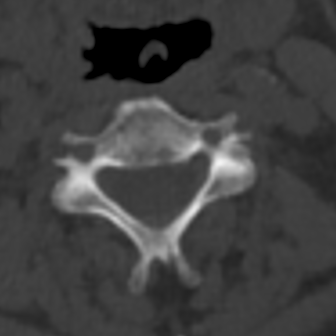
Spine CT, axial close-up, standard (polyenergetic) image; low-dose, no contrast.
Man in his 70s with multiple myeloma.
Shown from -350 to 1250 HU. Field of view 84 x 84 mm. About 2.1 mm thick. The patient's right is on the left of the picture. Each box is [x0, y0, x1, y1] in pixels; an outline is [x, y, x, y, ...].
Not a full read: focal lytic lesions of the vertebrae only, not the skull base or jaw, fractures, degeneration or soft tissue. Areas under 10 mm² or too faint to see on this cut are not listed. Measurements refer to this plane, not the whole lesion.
Region: cervical spine.
Level: C4.
Findings:
No lytic lesion was outlined on this cut.